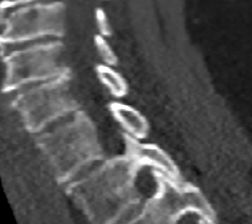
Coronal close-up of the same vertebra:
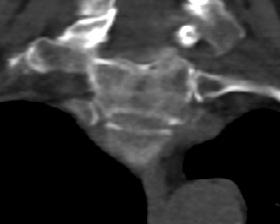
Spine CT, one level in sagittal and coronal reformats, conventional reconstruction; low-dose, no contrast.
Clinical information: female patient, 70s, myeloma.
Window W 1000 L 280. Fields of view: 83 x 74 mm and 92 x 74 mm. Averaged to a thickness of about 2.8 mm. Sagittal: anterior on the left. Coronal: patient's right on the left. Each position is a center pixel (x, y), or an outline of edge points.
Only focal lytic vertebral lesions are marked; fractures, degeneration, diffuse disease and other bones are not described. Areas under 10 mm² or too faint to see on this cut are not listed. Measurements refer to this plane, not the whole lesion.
The pictures show the cervical and thoracic spine.
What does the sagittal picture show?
Focal lytic lesion, 5 by 3 mm, at center (31, 14). 4 by 3 mm focal lytic lesion, at center (23, 71).
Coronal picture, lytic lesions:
No lytic lesion was outlined on this cut.